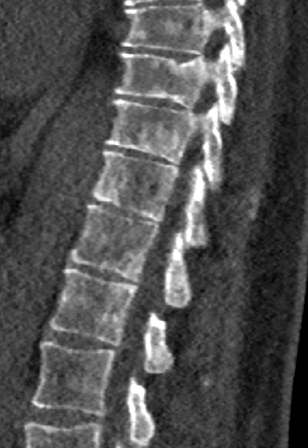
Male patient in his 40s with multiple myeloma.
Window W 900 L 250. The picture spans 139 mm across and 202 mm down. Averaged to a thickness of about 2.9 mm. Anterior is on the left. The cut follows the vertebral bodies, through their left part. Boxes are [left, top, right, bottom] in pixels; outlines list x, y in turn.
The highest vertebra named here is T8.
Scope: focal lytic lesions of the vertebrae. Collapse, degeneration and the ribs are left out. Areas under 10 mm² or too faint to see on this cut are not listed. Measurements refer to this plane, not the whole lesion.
Spine CT, sagittal reformat, conventional image; low-dose, no contrast.
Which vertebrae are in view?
Vertebrae in view: T8 to L3.
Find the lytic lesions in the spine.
- 5 x 4 mm focal lytic lesion, at [183, 18, 192, 29].
- 6 x 4 mm focal lytic lesion, at [150, 183, 158, 194].